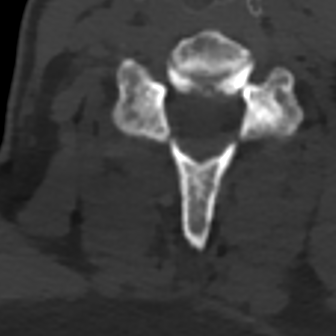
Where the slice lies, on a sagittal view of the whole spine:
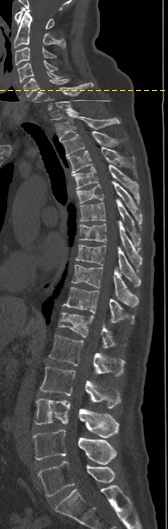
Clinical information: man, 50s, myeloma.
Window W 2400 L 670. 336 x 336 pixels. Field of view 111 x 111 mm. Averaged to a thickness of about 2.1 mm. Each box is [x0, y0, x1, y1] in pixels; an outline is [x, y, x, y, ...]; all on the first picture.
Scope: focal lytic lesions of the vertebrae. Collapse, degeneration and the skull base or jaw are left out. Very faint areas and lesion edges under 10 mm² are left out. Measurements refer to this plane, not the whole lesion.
First image: transverse CT image centered on the spine, 40 keV virtual monoenergetic image; non-contrast, dual-layer spectral CT.
Levels in the slice: C5, C6 and C7.
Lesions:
| Finding | Size | Location |
|---|---|---|
| focal osteolytic lesion | 4 x 3 mm | [194, 38, 204, 49] |